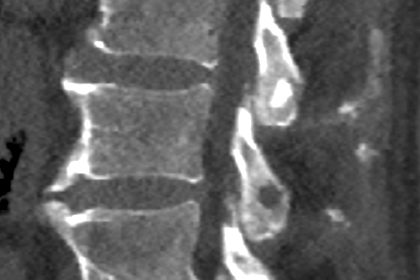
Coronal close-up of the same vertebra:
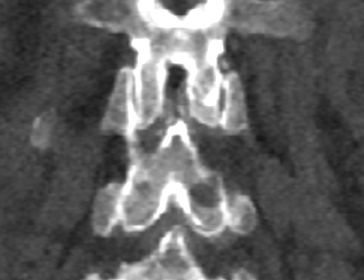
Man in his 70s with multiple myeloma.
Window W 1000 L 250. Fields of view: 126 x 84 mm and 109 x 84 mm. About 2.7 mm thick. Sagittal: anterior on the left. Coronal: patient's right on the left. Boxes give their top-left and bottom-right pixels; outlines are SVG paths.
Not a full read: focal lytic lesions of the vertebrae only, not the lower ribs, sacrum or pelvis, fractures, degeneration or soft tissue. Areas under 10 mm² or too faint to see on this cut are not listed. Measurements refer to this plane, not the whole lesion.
Spine CT, one level in sagittal and coronal reformats, conventional image; low-dose technique without contrast.
The pictures show the lumbar spine.
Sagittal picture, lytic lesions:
- Focal lytic lesion, 0.6 x 0.4 cm, at x1=263 y1=189 x2=277 y2=206.
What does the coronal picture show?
- Focal lytic lesion, 0.5 x 0.4 cm, at x1=196 y1=187 x2=210 y2=204.
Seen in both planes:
The lesion at x1=263 y1=189 x2=277 y2=206 (sagittal) is the one at x1=196 y1=187 x2=210 y2=204 (coronal): 4 mm front to back, 4 mm side to side, 5 mm tall.